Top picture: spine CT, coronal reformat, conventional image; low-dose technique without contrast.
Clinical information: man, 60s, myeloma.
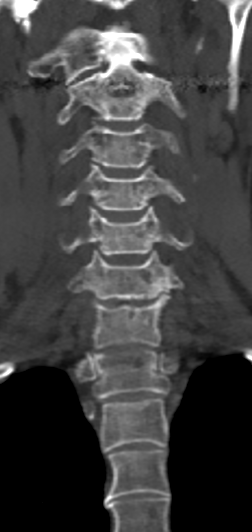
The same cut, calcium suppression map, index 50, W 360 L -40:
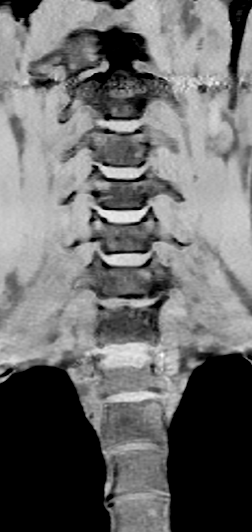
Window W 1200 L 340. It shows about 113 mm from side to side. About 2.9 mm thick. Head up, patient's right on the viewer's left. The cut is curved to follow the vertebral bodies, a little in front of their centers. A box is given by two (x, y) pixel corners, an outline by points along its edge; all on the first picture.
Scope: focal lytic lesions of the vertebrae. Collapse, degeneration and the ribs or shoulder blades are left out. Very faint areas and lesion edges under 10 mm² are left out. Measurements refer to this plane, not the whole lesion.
Vertebrae in view: C1 to T4.
Vertebrae:
C1: (27, 27)-(151, 83)
C2: (57, 54)-(180, 123)
C3: (59, 125)-(177, 167)
C4: (60, 165)-(184, 210)
C5: (64, 207)-(186, 254)
C6: (68, 252)-(184, 299)
C7: (93, 295)-(168, 348)
T1: (94, 350)-(169, 398)
T2: (100, 399)-(168, 450)
T3: (107, 450)-(169, 498)
T4: (108, 498)-(169, 531)
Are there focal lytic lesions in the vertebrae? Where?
Osteolytic lesion, 11 by 7 mm, at (112, 80)-(134, 96). 6 by 4 mm osteolytic lesion, at (92, 133)-(101, 144). Osteolytic lesion, 7 by 3 mm, at (135, 133)-(149, 140). Osteolytic lesion, 7 by 4 mm, at (95, 181)-(109, 189). 5 by 3 mm osteolytic lesion, at (94, 219)-(101, 230). 6 by 4 mm osteolytic lesion, at (141, 271)-(151, 281). Osteolytic lesion, 18 by 6 mm, at (103, 355)-(143, 367).
Summary: seven osteolytic lesions. The largest measures 18 by 6 mm.